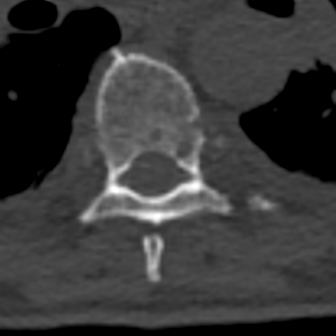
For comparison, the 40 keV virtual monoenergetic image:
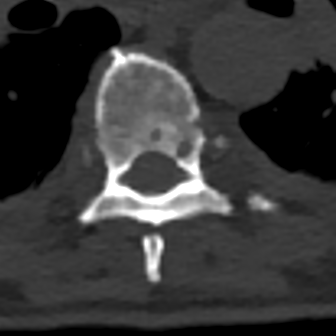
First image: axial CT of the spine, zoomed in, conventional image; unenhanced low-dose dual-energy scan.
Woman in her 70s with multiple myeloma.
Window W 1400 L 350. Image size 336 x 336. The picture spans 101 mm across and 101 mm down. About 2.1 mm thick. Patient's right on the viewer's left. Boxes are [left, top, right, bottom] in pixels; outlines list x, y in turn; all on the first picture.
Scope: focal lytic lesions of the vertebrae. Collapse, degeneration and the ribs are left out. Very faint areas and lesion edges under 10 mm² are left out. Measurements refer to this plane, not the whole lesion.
The slice lies in the thoracic spine.
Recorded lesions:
| Label | Size on this cut | Position |
|---|---|---|
| osteolytic lesion | 6 x 4 mm | [177, 140, 192, 157] |